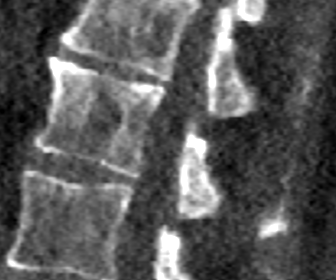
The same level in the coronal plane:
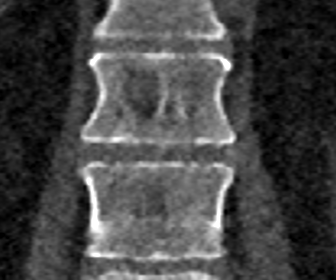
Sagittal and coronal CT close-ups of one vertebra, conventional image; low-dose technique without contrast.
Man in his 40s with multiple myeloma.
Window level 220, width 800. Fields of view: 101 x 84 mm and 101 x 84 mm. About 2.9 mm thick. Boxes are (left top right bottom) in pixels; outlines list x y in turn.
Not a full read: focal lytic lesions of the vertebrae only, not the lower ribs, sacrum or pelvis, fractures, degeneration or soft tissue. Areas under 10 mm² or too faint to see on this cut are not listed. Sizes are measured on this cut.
The pictures show the thoracic and lumbar spine.
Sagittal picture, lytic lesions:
- 14 mm focal osteolytic lesion, at (141 15 172 57).
- 14 mm focal osteolytic lesion, at (86 92 120 138).
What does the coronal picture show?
17 mm focal osteolytic lesion, at (123 67 158 119).
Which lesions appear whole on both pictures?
Sagittal (86 92 120 138) matches coronal (123 67 158 119); AP 10 mm, transverse 11 mm, craniocaudal 16 mm.